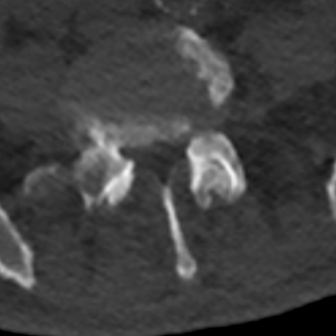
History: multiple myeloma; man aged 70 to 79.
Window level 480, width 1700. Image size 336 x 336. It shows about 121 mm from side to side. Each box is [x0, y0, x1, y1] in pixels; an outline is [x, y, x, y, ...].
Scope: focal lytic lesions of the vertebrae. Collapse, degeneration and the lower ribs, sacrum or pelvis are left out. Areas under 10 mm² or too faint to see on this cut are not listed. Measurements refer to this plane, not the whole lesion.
Transverse CT image centered on the spine, conventional reconstruction; unenhanced low-dose dual-energy scan.
Region: lumbar spine.
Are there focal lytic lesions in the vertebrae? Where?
No lytic lesion is recorded on this cut.